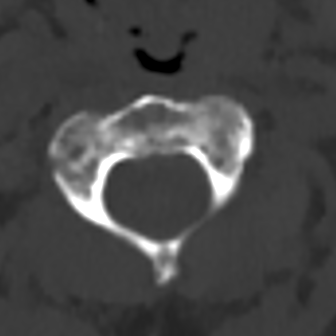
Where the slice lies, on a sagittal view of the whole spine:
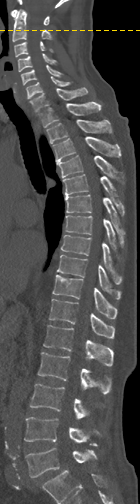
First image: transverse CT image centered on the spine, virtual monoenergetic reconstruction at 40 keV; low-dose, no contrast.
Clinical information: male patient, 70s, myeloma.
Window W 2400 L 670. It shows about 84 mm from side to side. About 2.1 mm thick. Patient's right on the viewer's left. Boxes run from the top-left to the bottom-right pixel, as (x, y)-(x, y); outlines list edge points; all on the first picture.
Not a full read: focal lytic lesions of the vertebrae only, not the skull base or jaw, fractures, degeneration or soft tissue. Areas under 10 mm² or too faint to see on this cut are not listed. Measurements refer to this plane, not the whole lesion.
Level: C2.
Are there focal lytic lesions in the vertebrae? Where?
Focal osteolytic lesion, 16 x 6 mm, outline (153, 103) (187, 116) (187, 121) (151, 122) (141, 130) (123, 125) (123, 120) (131, 112).
In all, one focal osteolytic lesion on this image.